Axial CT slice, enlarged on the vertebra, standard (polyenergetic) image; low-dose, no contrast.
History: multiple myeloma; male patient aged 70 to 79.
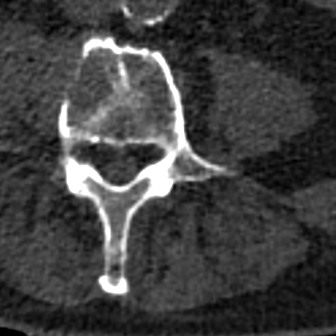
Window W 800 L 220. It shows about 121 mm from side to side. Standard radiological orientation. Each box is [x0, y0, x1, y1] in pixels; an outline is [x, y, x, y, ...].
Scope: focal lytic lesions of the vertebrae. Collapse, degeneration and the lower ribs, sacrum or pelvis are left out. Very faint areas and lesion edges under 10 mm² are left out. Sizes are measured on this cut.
Region: lumbar spine.
The vertebra's cross-section is at [59, 37, 226, 294].
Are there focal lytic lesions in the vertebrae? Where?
| Finding | Size | Location |
|---|---|---|
| osteolytic lesion | 26 x 15 mm | seen as 2 separate areas, of which the first was measured, outline [91, 56, 101, 57, 101, 67, 109, 79, 112, 92, 95, 109, 79, 110, 74, 122, 71, 123, 72, 103, 67, 98, 67, 90, 78, 78, 81, 62] and outline [141, 62, 147, 62, 157, 67, 166, 81, 169, 90, 167, 95, 169, 106, 172, 110, 169, 122, 165, 126, 156, 125, 148, 116, 147, 110, 151, 98, 140, 86, 140, 82, 146, 77, 145, 70, 139, 66] |